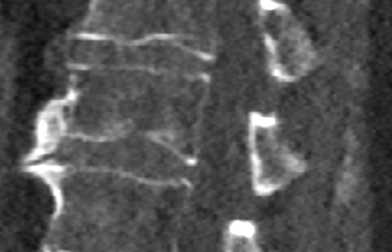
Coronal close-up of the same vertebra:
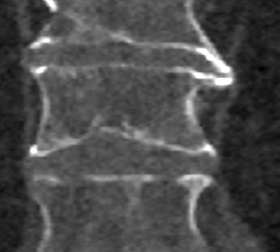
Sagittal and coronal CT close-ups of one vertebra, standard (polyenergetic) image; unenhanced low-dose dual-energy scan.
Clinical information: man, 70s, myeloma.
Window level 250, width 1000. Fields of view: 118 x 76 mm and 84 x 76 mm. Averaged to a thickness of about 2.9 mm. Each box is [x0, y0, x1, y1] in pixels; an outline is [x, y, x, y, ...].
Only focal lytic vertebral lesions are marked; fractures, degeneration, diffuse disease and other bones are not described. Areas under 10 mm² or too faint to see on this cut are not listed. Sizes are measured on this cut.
The pictures show the thoracic and lumbar spine.
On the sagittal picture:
12 x 9 mm osteolytic lesion, at [129, 89, 160, 129].
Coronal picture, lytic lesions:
8 x 6 mm osteolytic lesion, at [50, 13, 71, 36]. 8 x 2 mm osteolytic lesion, at [65, 121, 91, 128]. Osteolytic lesion, 16 x 11 mm, at [102, 85, 146, 125]. Osteolytic lesion, partly visible, outline [74, 199, 87, 202, 83, 206, 89, 208, 89, 211, 82, 219, 81, 225, 73, 231, 75, 244, 69, 251, 64, 251, 66, 236, 57, 229, 50, 212, 59, 208, 55, 205, 69, 205]. 20 x 12 mm osteolytic lesion, at [145, 181, 185, 246].
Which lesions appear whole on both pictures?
The lesion at [129, 89, 160, 129] (sagittal) is the one at [102, 85, 146, 125] (coronal): 9 mm front to back, 13 mm side to side, 12 mm tall.